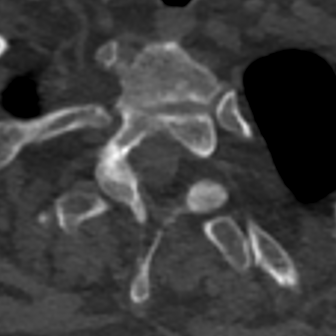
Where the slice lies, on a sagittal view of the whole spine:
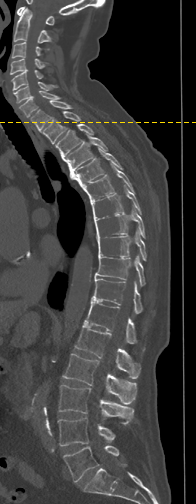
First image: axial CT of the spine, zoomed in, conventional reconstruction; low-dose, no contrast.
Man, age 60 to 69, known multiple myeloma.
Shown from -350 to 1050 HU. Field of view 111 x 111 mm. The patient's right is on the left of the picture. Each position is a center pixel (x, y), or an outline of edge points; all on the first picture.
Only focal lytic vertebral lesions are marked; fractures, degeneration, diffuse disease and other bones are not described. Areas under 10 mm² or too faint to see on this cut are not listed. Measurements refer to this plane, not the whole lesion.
The slice cuts parts of T1, T2 and T3.
Lesions:
No lytic lesion is recorded on this cut.